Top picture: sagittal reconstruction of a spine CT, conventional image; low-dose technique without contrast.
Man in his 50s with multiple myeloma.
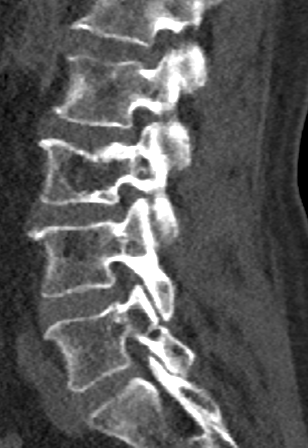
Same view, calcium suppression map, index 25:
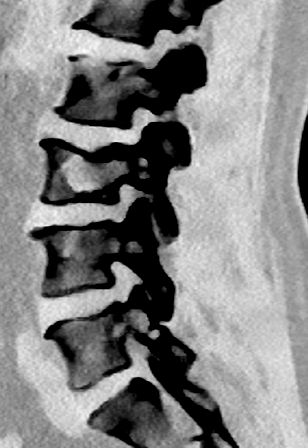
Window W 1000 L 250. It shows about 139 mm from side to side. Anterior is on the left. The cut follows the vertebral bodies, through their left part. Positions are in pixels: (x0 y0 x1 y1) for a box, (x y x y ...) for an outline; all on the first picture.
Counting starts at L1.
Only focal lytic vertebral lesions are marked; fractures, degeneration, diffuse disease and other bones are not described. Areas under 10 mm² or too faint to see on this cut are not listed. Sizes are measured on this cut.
Levels shown: L1 to L5.
Lesions:
| Finding | Size | Location |
|---|---|---|
| osteolytic lesion | 3.0 x 1.7 cm | seen as 2 separate areas, of which the first was measured, outline (72 155 80 156 83 162 90 163 97 169 107 169 107 166 101 164 111 161 127 165 123 168 125 171 116 176 113 182 86 193 85 190 76 191 72 188 67 177 61 173 60 166 62 164 68 165 68 160) and (139 159 147 166) |
| osteolytic lesion | 1.4 x 1.0 cm | (63 231 85 260) |
| osteolytic lesion | 1.0 x 0.6 cm | seen as 2 separate areas, of which the first was measured, (133 313 147 331) and (114 325 123 333) |